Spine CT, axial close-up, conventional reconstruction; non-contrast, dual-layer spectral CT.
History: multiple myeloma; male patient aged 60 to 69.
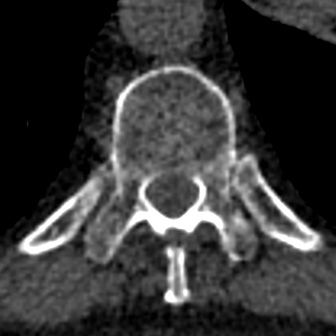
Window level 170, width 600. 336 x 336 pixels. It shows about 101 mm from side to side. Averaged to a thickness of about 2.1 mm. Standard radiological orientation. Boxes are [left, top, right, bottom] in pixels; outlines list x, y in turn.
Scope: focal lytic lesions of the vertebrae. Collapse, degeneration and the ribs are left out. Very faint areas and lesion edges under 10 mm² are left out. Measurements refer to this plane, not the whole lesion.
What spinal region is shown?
Thoracic spine.
The slice cuts parts of T10 and T11.
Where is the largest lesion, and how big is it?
- Focal osteolytic lesion, 10 by 4 mm, at [119, 183, 134, 213].